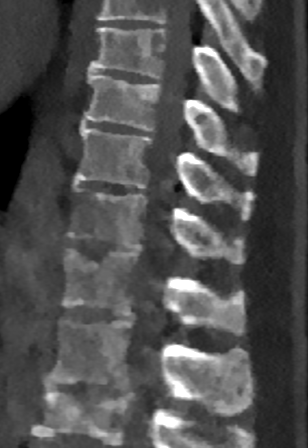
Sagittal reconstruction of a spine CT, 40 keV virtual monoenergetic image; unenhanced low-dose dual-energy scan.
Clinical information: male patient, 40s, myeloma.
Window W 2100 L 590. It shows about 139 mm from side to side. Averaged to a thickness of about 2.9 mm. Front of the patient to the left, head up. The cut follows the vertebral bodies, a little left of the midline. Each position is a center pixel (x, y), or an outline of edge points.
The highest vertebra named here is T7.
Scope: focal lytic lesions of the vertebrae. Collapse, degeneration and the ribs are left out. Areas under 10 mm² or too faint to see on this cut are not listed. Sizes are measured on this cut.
The image shows T7 to L2.
Lesions:
Osteolytic lesion, partly visible, at center (149, 7).
Osteolytic lesion, 9 x 6 mm, at center (157, 43).
Osteolytic lesion, 10 x 6 mm, at center (146, 154).
Osteolytic lesion, 12 x 8 mm, at center (85, 202).
Osteolytic lesion, 10 x 6 mm, at center (85, 227).